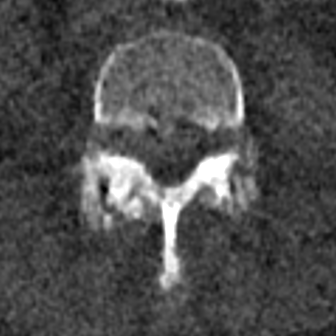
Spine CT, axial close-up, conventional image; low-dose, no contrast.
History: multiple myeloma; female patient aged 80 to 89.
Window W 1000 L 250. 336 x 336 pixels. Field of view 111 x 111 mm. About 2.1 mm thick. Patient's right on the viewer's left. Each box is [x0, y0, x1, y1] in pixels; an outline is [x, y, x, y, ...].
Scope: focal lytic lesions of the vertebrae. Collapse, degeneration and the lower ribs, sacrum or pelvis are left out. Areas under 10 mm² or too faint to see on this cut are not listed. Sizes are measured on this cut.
The slice lies in the lumbar spine.
The slice cuts parts of L3, L4 and L5.
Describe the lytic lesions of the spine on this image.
No focal lytic lesion is marked on this image.